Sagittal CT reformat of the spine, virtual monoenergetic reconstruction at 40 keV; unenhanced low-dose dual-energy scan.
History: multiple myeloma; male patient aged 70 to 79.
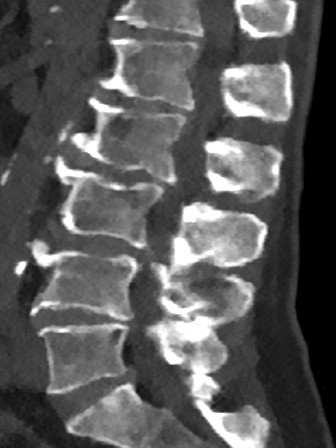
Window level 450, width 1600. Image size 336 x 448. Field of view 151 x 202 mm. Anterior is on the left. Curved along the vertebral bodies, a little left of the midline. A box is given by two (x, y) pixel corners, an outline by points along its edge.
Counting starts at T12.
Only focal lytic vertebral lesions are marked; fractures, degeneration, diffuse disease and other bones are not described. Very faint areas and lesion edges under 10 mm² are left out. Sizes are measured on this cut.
Vertebrae in view: T12 to L5.
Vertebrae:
T12: (114, 0)-(295, 38); L1: (99, 39)-(291, 121); L2: (71, 98)-(282, 197); L3: (56, 159)-(267, 272); L4: (32, 241)-(252, 325); L5: (38, 321)-(226, 392)
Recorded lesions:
- 12 x 9 mm osteolytic lesion, at (110, 116)-(131, 140).
- 5 x 3 mm osteolytic lesion, at (113, 329)-(120, 338).